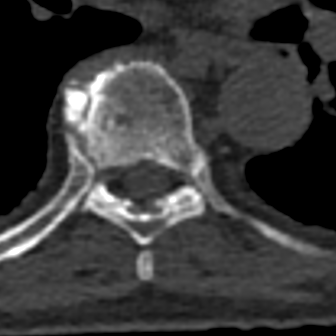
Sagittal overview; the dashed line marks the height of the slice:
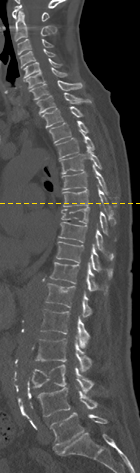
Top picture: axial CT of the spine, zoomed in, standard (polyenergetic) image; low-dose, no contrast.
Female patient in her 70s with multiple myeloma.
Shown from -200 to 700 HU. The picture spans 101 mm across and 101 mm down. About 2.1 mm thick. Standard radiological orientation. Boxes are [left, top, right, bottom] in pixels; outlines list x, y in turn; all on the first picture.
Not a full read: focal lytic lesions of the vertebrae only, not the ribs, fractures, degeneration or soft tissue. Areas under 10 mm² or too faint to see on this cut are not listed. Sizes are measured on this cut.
The slice cuts parts of T6, T7 and T8.
T7 lies at [65, 62, 201, 243].
Recorded lesions:
| Finding | Size | Location |
|---|---|---|
| focal osteolytic lesion | 0.6 x 0.3 cm | [114, 114, 132, 125] |
| focal osteolytic lesion | 0.7 x 0.4 cm | [161, 88, 175, 109] |